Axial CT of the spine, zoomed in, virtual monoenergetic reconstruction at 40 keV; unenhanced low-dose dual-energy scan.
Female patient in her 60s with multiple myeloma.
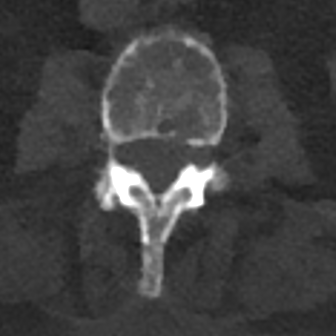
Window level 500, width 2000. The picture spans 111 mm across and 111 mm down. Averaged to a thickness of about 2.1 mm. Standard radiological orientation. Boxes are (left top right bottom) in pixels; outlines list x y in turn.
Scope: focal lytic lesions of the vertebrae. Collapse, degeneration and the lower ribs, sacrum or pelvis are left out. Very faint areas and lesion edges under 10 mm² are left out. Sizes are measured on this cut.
The slice lies in the lumbar spine.
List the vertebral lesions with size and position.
Focal osteolytic lesion, 24 x 11 mm, seen as 2 separate areas, of which the first was measured, (140 41 211 78) and (202 82 214 94).
Focal osteolytic lesion, 15 x 10 mm, at (158 106 201 135).